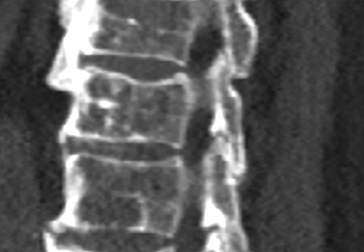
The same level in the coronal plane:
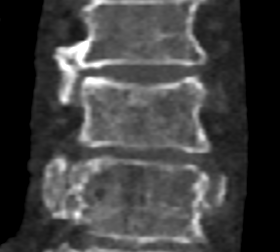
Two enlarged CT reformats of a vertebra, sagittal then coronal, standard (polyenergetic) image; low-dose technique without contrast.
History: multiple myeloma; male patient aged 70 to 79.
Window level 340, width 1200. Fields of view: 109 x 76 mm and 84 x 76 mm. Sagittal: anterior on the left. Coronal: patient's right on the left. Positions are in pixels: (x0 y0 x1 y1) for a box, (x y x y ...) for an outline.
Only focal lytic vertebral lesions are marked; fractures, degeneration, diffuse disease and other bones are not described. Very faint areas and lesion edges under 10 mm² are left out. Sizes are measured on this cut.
The pictures show the thoracic spine.
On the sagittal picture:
Focal lytic lesion, 8 x 3 mm, at (158 91 168 116). 24 x 16 mm focal lytic lesion, at (82 159 139 226).
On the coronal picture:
8 x 5 mm focal lytic lesion, at (156 97 175 122).
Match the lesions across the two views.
Sagittal (158 91 168 116) matches coronal (156 97 175 122); AP 3 mm, transverse 6 mm, craniocaudal 8 mm.